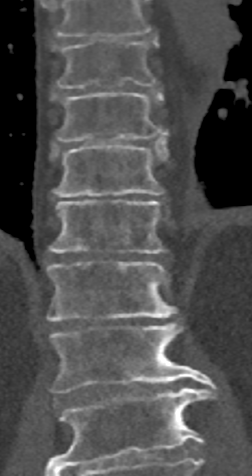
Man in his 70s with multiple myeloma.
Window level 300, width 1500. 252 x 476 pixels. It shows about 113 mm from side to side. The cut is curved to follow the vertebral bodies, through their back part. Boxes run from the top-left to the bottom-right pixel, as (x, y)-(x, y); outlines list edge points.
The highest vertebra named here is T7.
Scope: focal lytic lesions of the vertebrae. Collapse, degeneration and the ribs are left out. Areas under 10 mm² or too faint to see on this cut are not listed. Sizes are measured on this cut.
Coronal reconstruction of a spine CT, conventional reconstruction; non-contrast, dual-layer spectral CT.
The image shows T7 to L3.
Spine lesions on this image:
1.3 x 0.8 cm focal osteolytic lesion, at (118, 49)-(135, 76).
0.6 x 0.5 cm focal osteolytic lesion, at (75, 160)-(86, 173).